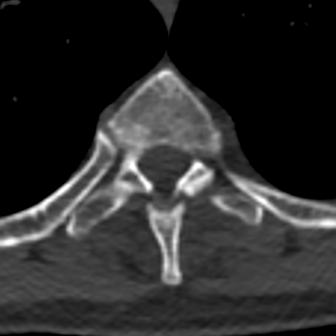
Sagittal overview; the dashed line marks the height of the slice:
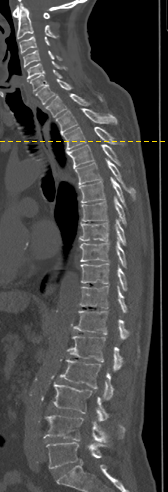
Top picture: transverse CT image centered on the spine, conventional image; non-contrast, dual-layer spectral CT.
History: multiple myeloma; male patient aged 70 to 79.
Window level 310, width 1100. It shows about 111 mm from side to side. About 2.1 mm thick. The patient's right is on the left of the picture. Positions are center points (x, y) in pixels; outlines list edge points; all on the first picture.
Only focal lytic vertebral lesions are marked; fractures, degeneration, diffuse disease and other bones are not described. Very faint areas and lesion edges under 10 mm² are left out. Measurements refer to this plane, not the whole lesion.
The slice cuts parts of T3 and T4.
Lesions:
No focal lytic lesion is marked on this image.